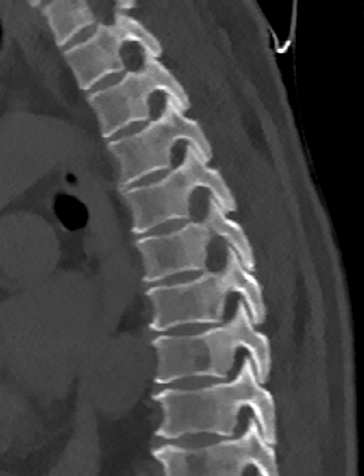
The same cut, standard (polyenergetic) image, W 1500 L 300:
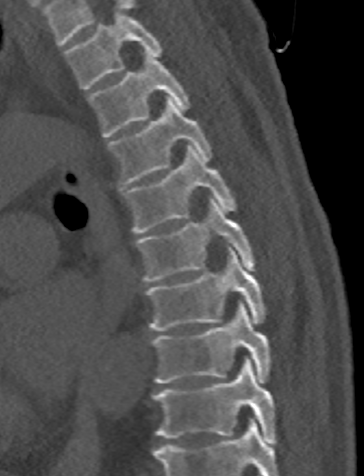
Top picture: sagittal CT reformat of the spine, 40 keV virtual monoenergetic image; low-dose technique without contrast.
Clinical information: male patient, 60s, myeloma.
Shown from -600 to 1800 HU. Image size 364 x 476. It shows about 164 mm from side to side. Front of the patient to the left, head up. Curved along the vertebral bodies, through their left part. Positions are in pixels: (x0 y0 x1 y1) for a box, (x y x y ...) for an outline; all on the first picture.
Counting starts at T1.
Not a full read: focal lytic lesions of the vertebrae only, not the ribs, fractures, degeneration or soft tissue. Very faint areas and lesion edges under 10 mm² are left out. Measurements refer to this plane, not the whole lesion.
Levels shown: T1 to T10.
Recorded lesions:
[{"label": "lytic lesion", "size": "13 x 11 mm", "location": "(152 241 178 265)"},
{"label": "lytic lesion", "size": "10 x 7 mm", "location": "(194 352 209 370)"},
{"label": "lytic lesion", "size": "partly shown", "location": "(186 454 204 475)"}]